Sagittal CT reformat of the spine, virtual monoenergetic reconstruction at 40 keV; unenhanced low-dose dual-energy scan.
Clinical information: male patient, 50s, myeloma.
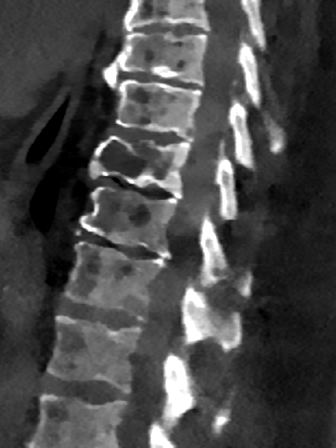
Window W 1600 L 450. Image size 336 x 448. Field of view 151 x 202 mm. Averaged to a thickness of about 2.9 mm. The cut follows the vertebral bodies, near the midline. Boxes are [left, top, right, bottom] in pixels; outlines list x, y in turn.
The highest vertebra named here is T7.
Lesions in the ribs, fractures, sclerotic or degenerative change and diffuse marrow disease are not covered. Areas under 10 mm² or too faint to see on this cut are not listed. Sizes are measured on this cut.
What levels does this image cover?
Levels shown: T7 to L2.
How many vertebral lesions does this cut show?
Ten focal lytic lesions.
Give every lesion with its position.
Focal lytic lesion, partly visible, at [140, 0, 152, 17].
Focal lytic lesion, 5 x 4 mm, at [144, 50, 153, 61].
Focal lytic lesion, 8 x 6 mm, at [131, 88, 148, 102].
Focal lytic lesion, 6 x 4 mm, at [138, 117, 150, 125].
Focal lytic lesion, 32 x 16 mm, outline [113, 141, 122, 144, 129, 153, 135, 156, 137, 153, 134, 144, 145, 144, 160, 152, 160, 158, 154, 161, 157, 166, 166, 162, 169, 167, 160, 179, 157, 178, 152, 167, 144, 167, 134, 176, 127, 176, 119, 171, 110, 171, 103, 166, 99, 157, 107, 145].
Focal lytic lesion, 11 x 9 mm, at [129, 204, 150, 227].
Focal lytic lesion, 8 x 5 mm, at [88, 256, 98, 273].
Focal lytic lesion, 6 x 5 mm, at [120, 264, 132, 275].
Focal lytic lesion, 11 x 7 mm, at [61, 336, 85, 351].
Focal lytic lesion, 10 x 9 mm, at [47, 403, 67, 422].